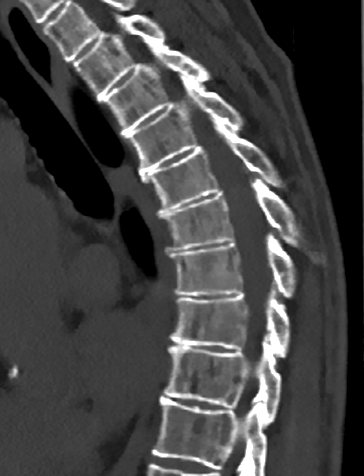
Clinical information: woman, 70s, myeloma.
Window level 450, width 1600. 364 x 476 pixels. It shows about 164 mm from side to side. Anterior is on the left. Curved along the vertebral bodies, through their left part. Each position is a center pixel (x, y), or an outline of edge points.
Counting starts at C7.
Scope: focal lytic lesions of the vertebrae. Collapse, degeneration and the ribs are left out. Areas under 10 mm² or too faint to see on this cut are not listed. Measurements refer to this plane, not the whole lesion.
Spine CT, sagittal reformat, monoenergetic 40 keV image; low-dose, no contrast.
Vertebrae in view: C7 to T11.
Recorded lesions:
Osteolytic lesion, 8 x 5 mm, at center (99, 77). 9 x 5 mm osteolytic lesion, at center (111, 46). 11 x 4 mm osteolytic lesion, at center (194, 325). Osteolytic lesion, 10 x 4 mm, at center (194, 381). Osteolytic lesion, 7 x 5 mm, at center (213, 370). Osteolytic lesion, 9 x 6 mm, at center (199, 424). 13 x 4 mm osteolytic lesion, at center (225, 428).
Total: seven osteolytic lesions. Largest: 13 x 4 mm.